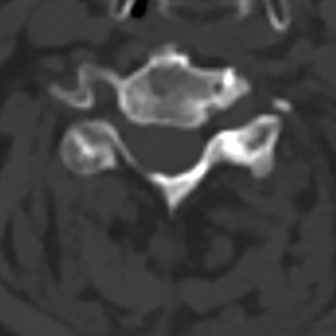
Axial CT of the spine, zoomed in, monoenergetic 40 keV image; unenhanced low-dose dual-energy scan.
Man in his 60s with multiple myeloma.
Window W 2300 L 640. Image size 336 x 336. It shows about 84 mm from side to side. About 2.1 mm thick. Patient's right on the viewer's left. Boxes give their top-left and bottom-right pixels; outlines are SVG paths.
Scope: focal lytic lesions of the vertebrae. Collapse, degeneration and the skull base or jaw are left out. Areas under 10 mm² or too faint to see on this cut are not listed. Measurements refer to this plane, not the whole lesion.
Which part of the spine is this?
Region: cervical spine.
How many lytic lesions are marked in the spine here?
One focal osteolytic lesion.
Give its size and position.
10 by 7 mm focal osteolytic lesion, at x1=149 y1=68 x2=186 y2=94.